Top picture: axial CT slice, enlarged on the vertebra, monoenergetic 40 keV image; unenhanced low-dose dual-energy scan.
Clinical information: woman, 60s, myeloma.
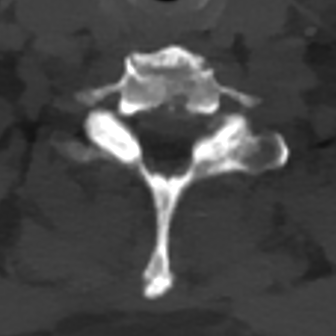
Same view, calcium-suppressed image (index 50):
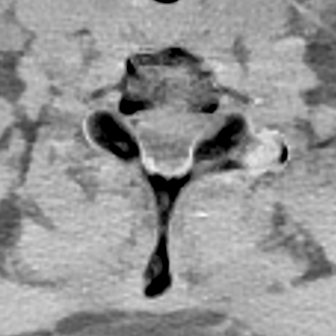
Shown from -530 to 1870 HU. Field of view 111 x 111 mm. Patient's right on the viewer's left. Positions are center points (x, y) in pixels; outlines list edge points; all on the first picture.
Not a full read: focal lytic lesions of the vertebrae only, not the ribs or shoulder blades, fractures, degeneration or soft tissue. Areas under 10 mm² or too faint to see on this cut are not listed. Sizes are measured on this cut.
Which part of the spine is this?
Cervical and thoracic spine.
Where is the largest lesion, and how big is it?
No focal lytic lesion is marked on this image.